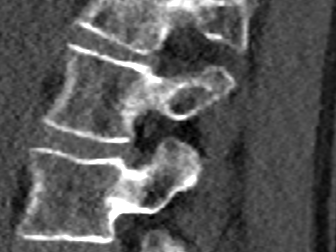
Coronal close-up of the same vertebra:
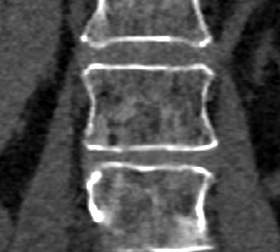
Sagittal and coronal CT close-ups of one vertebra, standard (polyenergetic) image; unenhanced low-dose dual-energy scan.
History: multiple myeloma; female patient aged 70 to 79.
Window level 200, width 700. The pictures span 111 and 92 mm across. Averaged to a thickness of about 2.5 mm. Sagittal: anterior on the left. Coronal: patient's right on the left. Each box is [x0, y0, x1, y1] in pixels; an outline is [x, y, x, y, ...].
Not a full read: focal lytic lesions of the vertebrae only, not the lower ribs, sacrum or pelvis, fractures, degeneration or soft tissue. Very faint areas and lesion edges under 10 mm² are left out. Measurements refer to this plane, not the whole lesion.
The pictures show the thoracic and lumbar spine.
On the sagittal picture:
1.1 x 0.5 cm focal lytic lesion, at [102, 75, 118, 107].
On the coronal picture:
0.8 x 0.5 cm focal lytic lesion, at [97, 85, 111, 109]. 1.0 x 0.5 cm focal lytic lesion, at [184, 87, 201, 115].
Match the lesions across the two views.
The lesion at [102, 75, 118, 107] (sagittal) is the one at [184, 87, 201, 115] (coronal): 5 mm front to back, 6 mm side to side, 11 mm tall.